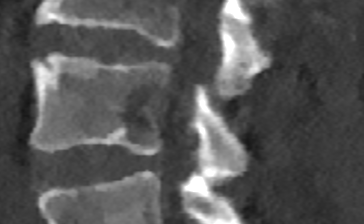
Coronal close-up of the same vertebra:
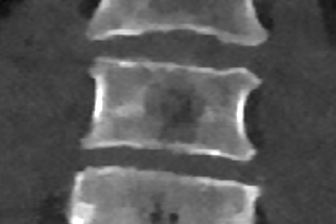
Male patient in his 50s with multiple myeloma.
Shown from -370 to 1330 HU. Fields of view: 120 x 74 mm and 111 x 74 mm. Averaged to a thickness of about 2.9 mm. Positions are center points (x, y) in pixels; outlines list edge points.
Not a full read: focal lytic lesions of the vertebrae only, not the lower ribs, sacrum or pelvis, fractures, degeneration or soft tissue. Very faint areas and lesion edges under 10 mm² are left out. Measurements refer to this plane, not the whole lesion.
Sagittal and coronal CT close-ups of one vertebra, monoenergetic 40 keV image; unenhanced low-dose dual-energy scan.
Lumbar spine.
Centered on L4. Also in view: L3 and L5.
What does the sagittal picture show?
Focal osteolytic lesion, 16 by 11 mm, at center (136, 108).
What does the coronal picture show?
Focal osteolytic lesion, 17 by 12 mm, at center (179, 111).
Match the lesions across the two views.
Sagittal center (136, 108) matches coronal center (179, 111); AP 11 mm, transverse 12 mm, craniocaudal 16 mm.